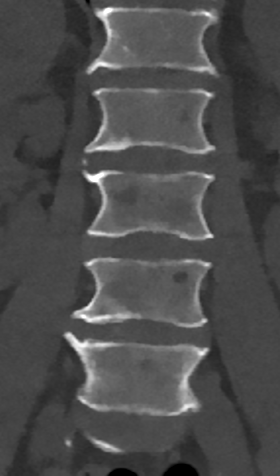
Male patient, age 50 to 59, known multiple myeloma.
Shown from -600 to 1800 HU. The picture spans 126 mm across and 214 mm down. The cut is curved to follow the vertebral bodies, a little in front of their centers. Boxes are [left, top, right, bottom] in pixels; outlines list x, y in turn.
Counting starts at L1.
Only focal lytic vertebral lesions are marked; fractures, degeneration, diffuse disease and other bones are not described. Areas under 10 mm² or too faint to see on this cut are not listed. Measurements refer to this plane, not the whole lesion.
Coronal reconstruction of a spine CT, virtual monoenergetic reconstruction at 40 keV; low-dose, no contrast.
Vertebrae in view: L1 to L5.
Levels:
L1: [88, 8, 216, 73]; L2: [85, 88, 214, 152]; L3: [84, 170, 212, 240]; L4: [72, 258, 210, 327]; L5: [64, 333, 208, 415]
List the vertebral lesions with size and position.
| Label | Size on this cut | Position |
|---|---|---|
| focal lytic lesion | 1.3 x 0.8 cm | [113, 186, 140, 203] |
| focal lytic lesion | 0.7 x 0.5 cm | [172, 272, 187, 282] |